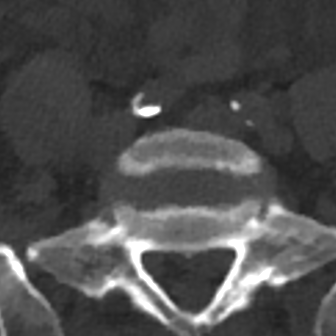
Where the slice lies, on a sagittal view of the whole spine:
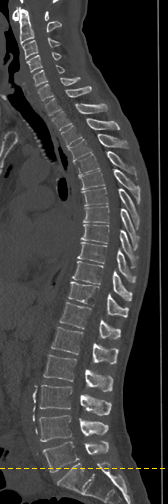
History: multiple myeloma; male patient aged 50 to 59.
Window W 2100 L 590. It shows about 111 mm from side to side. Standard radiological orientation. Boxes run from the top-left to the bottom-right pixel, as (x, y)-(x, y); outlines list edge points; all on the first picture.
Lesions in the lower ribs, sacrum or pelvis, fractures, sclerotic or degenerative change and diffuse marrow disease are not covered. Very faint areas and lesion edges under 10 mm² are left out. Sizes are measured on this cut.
Top picture: axial CT slice, enlarged on the vertebra, 40 keV virtual monoenergetic image; low-dose technique without contrast.
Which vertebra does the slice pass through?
Level: L5.
The vertebra's cross-section is at (117, 129)-(259, 175).
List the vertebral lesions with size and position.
No lytic lesion is recorded on this cut.